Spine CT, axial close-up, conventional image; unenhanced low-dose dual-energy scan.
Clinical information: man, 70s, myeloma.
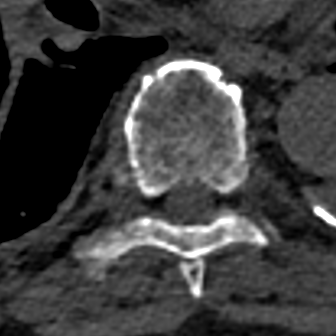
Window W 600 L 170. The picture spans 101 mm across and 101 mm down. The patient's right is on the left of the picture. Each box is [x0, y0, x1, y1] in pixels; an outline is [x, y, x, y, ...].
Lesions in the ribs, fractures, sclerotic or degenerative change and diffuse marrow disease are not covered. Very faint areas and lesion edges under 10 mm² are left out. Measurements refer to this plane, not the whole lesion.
The slice lies in the thoracic spine.
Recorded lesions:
No focal lytic lesion is marked on this image.